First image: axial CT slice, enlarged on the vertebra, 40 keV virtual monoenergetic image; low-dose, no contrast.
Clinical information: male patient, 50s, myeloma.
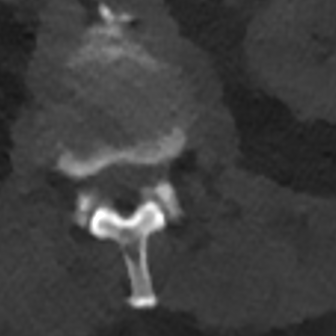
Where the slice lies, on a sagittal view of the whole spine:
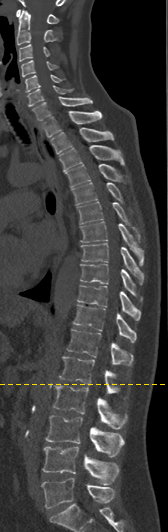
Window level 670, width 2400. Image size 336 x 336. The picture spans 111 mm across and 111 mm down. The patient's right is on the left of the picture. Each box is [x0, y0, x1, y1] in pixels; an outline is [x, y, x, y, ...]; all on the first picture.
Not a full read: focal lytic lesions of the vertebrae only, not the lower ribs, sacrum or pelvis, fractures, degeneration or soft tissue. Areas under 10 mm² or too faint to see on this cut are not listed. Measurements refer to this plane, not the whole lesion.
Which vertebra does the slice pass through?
The slice cuts parts of L1 and L2.
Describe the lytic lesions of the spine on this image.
No lytic lesion was outlined on this cut.